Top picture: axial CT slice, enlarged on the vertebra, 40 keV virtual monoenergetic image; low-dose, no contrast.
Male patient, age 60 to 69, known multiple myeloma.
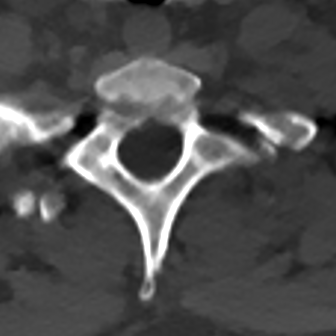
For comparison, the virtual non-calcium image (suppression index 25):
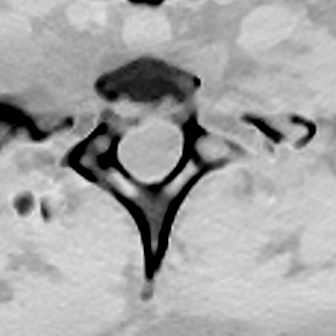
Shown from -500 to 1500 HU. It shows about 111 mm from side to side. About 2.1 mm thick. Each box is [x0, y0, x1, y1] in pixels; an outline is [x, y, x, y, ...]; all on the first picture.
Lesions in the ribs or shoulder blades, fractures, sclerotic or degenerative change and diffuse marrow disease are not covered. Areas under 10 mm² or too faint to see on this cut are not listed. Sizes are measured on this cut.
Region: cervical and thoracic spine.
Levels in the slice: C7, T1 and T2.
Recorded lesions:
No lytic lesion was outlined on this cut.